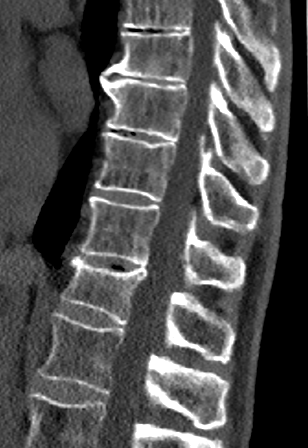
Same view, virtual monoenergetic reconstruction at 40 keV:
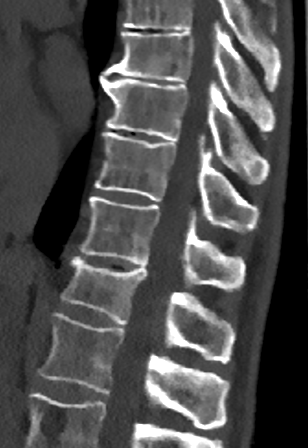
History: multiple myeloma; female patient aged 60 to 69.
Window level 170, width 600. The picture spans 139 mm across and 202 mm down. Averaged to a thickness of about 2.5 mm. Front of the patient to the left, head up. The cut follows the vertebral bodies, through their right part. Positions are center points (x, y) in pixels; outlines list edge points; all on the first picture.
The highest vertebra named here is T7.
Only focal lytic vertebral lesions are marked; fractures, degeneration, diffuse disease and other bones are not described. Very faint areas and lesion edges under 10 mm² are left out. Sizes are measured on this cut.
First image: sagittal reconstruction of a spine CT, monoenergetic 80 keV image; non-contrast, dual-layer spectral CT.
The image shows T7 to L2.
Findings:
[{"label": "focal lytic lesion", "size": "partly shown", "location": "center (54, 426)"}]